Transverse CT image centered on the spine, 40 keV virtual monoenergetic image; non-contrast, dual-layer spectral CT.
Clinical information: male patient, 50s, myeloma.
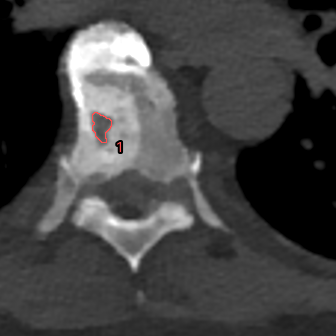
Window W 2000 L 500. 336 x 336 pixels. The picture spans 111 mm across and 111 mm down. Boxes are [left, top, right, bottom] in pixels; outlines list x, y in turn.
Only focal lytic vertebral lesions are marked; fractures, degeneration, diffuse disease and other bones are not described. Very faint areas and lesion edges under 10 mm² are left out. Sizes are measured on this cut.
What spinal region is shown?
Region: thoracic spine.
Levels in the slice: T7 and T8.
Vertebra: [69, 51, 193, 269].
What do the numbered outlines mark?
1. Focal osteolytic lesion, 10 by 6 mm, at [93, 113, 110, 141].